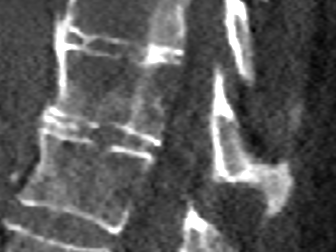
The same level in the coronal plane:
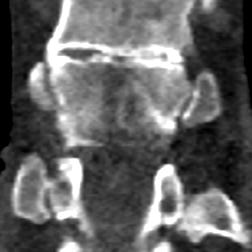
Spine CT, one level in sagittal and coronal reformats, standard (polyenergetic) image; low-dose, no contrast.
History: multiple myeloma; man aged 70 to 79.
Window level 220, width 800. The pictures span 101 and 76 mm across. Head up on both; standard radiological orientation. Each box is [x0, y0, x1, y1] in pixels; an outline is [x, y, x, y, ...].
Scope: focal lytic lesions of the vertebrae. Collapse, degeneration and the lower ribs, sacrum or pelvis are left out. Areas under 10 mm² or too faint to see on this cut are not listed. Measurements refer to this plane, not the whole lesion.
The pictures show the thoracic and lumbar spine.
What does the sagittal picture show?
Partly visible osteolytic lesion, at [76, 0, 157, 39]; about 50 HU inside. Osteolytic lesion, 20 x 14 mm, at [70, 56, 134, 101]; about 40 HU inside. 13 x 9 mm osteolytic lesion, at [149, 66, 180, 107]; about 40 HU inside.
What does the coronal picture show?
14 x 8 mm osteolytic lesion, at [101, 66, 133, 107]; about 40 HU inside.
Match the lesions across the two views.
Sagittal [149, 66, 180, 107] matches coronal [101, 66, 133, 107]; AP 9 mm, transverse 10 mm, craniocaudal 12 mm.